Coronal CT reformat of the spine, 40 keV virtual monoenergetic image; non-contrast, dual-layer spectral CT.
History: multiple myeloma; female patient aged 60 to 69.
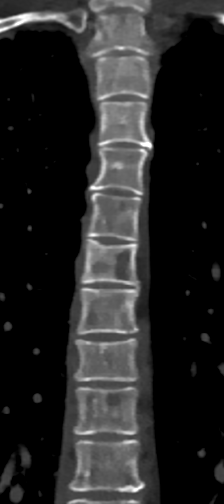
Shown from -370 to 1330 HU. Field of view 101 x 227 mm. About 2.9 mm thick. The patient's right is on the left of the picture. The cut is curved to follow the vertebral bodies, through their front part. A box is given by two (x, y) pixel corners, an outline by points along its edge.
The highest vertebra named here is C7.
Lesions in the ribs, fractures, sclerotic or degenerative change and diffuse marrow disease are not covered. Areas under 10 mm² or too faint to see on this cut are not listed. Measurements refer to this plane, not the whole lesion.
Vertebrae in view: C7 to T11.
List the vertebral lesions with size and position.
Focal osteolytic lesion, 1.3 x 0.7 cm, at (114, 251)-(129, 280). 0.6 x 0.4 cm focal osteolytic lesion, at (87, 311)-(96, 324). 0.8 x 0.5 cm focal osteolytic lesion, at (106, 394)-(122, 405).
Summary: three focal osteolytic lesions. The largest measures 1.3 x 0.7 cm.